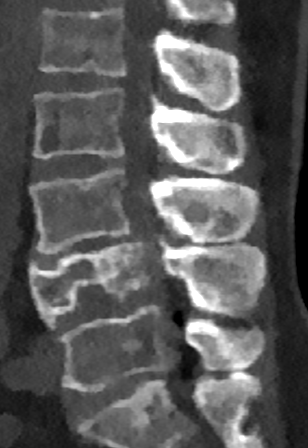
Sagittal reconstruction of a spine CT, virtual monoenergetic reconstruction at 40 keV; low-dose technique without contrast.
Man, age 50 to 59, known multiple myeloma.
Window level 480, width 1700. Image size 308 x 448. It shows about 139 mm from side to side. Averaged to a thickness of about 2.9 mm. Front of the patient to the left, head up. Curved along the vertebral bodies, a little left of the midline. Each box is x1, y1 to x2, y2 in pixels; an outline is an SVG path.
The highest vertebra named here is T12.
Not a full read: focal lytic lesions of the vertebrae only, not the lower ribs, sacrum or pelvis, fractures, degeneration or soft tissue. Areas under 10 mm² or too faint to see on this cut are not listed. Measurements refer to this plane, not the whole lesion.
Levels shown: T12 to L5.
Findings:
Focal osteolytic lesion, 14 x 9 mm, outline M52 123L59 124L60 142L56 149L45 152L40 144L42 132L45 127Z.
Focal osteolytic lesion, 26 x 9 mm, outline M82 260H86L91 264V276L76 279H63L58 290L50 300L41 294L40 292L54 279L66 274L69 271L70 266L77 264Z.
Focal osteolytic lesion, 11 x 6 mm, at x1=111 y1=270 x2=131 y2=289.
Focal osteolytic lesion, 21 x 9 mm, outline M140 321L152 329V346L154 348V354L152 356V362L148 366H138L134 359L136 352L142 347V341L136 336V327Z.